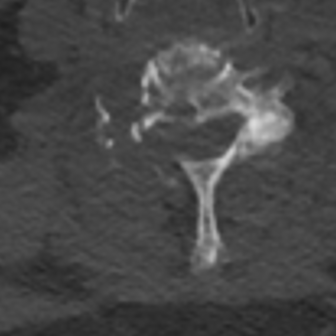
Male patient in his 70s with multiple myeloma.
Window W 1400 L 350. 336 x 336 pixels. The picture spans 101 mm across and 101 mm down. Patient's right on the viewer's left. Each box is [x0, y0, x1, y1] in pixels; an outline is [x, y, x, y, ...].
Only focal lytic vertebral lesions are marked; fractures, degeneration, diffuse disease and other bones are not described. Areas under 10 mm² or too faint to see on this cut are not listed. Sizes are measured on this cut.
Transverse CT image centered on the spine, conventional reconstruction; non-contrast, dual-layer spectral CT.
Cervical spine.
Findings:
16 x 6 mm osteolytic lesion, outline [151, 85, 160, 91, 162, 106, 175, 103, 179, 106, 191, 106, 195, 111, 191, 115, 179, 118, 169, 115, 161, 108, 153, 108, 148, 90].
Summary: one osteolytic lesion.